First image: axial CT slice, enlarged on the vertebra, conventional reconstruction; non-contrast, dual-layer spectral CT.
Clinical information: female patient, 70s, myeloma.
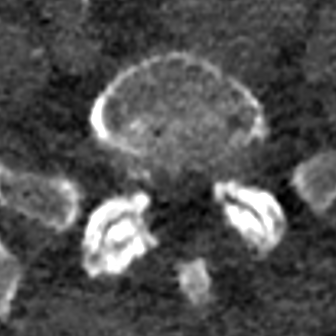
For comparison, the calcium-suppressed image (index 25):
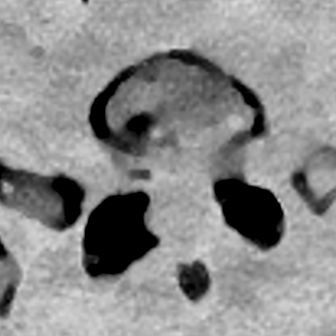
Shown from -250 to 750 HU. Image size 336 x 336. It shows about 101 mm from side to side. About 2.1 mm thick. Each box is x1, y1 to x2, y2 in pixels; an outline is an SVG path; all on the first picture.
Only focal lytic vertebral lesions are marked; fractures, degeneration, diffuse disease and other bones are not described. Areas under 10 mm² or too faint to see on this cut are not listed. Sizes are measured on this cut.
Region: lumbar spine.
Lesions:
5 x 5 mm focal osteolytic lesion, at x1=228 y1=114 x2=243 y2=130.